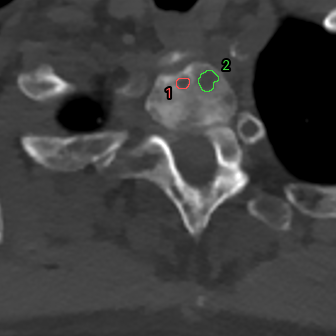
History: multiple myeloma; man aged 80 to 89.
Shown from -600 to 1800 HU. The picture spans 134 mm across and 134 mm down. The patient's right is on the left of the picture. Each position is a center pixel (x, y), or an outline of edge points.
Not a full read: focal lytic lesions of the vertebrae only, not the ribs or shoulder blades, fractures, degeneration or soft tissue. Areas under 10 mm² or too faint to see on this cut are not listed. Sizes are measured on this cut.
Axial CT of the spine, zoomed in, 40 keV virtual monoenergetic image; low-dose, no contrast.
Cervical and thoracic spine.
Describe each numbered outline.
1. Focal osteolytic lesion, 5 x 3 mm, at center (182, 83).
2. 8 x 6 mm focal osteolytic lesion, at center (208, 80).